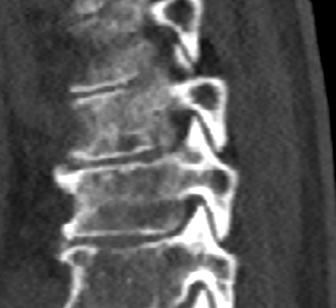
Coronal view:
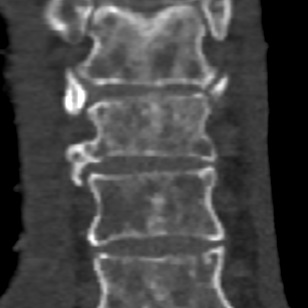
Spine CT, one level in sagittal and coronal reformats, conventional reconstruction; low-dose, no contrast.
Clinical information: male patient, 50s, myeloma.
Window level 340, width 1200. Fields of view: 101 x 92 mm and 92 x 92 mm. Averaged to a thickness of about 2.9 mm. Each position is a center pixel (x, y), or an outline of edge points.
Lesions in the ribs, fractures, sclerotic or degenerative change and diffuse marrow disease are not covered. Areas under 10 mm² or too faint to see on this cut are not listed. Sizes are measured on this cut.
Thoracic spine.
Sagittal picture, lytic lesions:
Focal lytic lesion, 0.5 x 0.4 cm, at center (128, 144). 1.2 x 0.7 cm focal lytic lesion, at center (148, 215). 1.6 x 1.1 cm focal lytic lesion, in 2 parts (size of the first), center (106, 279) and outline (170, 248) (182, 248) (187, 254) (186, 261) (170, 272) (171, 286) (175, 289) (173, 291) (166, 287) (160, 288) (159, 273) (156, 269) (169, 263) (166, 251).
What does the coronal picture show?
Focal lytic lesion, 1.3 x 1.0 cm, at center (111, 61). Focal lytic lesion, 1.1 x 0.6 cm, in 2 parts (size of the first), center (164, 59) and center (192, 68). 0.5 x 0.4 cm focal lytic lesion, at center (203, 148). 2.4 x 1.7 cm focal lytic lesion, in 2 parts (size of the first), center (126, 208) and center (189, 189). Focal lytic lesion, 1.2 x 0.6 cm, in 2 parts (size of the first), center (180, 285) and center (137, 286).
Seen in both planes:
Sagittal center (128, 144) matches coronal center (203, 148); AP 5 mm, transverse 4 mm, craniocaudal 4 mm.